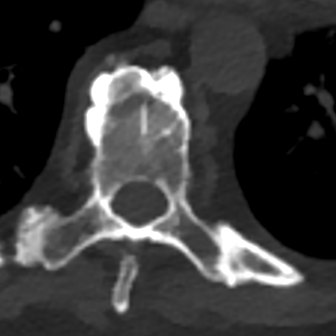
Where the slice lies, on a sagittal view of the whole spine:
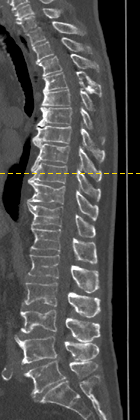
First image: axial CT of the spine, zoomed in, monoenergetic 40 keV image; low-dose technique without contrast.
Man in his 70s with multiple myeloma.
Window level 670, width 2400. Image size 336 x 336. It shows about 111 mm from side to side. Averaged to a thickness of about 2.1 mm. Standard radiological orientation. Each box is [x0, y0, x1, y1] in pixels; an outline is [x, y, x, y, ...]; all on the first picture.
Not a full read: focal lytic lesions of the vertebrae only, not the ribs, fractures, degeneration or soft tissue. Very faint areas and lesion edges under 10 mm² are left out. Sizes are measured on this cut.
The slice cuts parts of T8 and T9.
T9 lies at [34, 66, 232, 281].
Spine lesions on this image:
- Osteolytic lesion, 8 by 5 mm, at [122, 94, 143, 109].